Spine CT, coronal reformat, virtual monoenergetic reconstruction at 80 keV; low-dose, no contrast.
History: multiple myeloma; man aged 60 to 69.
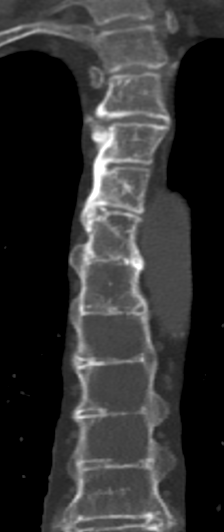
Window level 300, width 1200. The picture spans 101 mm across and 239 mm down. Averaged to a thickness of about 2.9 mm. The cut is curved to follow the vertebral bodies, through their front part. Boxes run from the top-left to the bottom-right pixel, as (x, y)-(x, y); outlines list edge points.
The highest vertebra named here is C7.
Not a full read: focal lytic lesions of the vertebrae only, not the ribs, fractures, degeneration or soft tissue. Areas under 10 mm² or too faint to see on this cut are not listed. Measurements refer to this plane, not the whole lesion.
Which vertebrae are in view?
Vertebrae in view: C7 to T11.
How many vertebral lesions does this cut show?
Five lytic lesions.
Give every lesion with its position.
- 6 mm lytic lesion, at (126, 196)-(136, 204).
- 10 mm lytic lesion, at (110, 216)-(131, 229).
- 31 mm lytic lesion, in 2 parts (size of the first), outline (118, 315) (137, 320) (142, 326) (142, 351) (129, 358) (101, 357) (94, 346) (85, 341) (83, 318) and outline (135, 363) (138, 363) (147, 375) (143, 402) (129, 409) (122, 405) (103, 406) (92, 399) (87, 383) (92, 373) (93, 377) (96, 377) (97, 368).
- 29 mm lytic lesion, outline (126, 415) (141, 416) (147, 427) (145, 454) (135, 461) (93, 457) (87, 448) (87, 430) (105, 418).
- 30 mm lytic lesion, outline (126, 468) (147, 471) (145, 477) (151, 489) (147, 491) (147, 497) (138, 500) (140, 504) (133, 507) (127, 501) (126, 492) (130, 489) (129, 486) (121, 486) (117, 489) (111, 489) (110, 487) (98, 488) (92, 492) (85, 490) (85, 483) (100, 476) (111, 479) (114, 469).